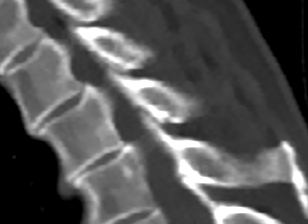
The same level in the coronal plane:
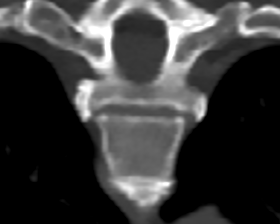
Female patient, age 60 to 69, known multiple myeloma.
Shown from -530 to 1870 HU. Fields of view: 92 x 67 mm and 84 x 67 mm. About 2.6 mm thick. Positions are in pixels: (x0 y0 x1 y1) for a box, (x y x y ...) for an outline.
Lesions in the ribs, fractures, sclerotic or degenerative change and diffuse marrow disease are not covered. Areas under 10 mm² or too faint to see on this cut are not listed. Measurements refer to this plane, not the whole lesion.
Two enlarged CT reformats of a vertebra, sagittal then coronal, virtual monoenergetic reconstruction at 40 keV; non-contrast, dual-layer spectral CT.
Thoracic spine.
Centered on T3. Neighbors in view: T1, T2, T4 and T5.
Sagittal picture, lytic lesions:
No lytic lesion was outlined on this cut.
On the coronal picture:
No focal lytic lesion is marked on this image.